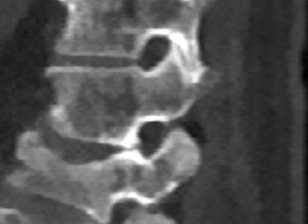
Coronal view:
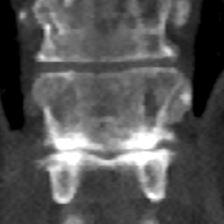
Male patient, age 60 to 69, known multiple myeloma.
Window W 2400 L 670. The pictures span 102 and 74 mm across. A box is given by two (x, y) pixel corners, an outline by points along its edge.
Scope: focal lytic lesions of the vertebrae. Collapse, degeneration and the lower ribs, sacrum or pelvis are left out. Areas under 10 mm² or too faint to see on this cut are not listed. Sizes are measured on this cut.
Sagittal and coronal CT close-ups of one vertebra, virtual monoenergetic reconstruction at 40 keV; non-contrast, dual-layer spectral CT.
Thoracic and lumbar spine.
The pictures are centered on T12. Also in view: T11, L1 and L2.
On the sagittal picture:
Osteolytic lesion, partly shown, at (122, 0)-(135, 16). Osteolytic lesion, 1.1 x 0.8 cm, at (107, 89)-(137, 115). Osteolytic lesion, 0.8 x 0.4 cm, at (110, 169)-(125, 191).
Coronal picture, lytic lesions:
Osteolytic lesion, partly shown, at (139, 0)-(157, 17). 1.2 x 0.5 cm osteolytic lesion, at (144, 78)-(158, 115).
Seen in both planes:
The lesion at (107, 89)-(137, 115) (sagittal) is the one at (144, 78)-(158, 115) (coronal): 10 mm front to back, 5 mm side to side, 12 mm tall.